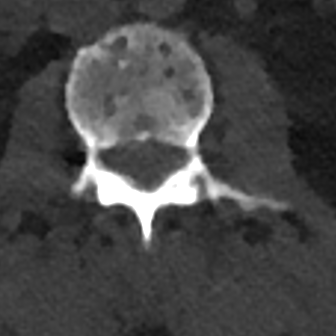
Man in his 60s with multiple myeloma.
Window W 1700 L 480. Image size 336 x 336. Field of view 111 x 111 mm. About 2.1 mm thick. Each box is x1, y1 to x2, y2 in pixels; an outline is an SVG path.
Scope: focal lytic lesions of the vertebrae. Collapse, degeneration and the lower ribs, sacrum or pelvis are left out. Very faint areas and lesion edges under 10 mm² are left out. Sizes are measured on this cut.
Transverse CT image centered on the spine, 40 keV virtual monoenergetic image; low-dose, no contrast.
Region: lumbar spine.
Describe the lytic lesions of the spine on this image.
Osteolytic lesion, 7 x 4 mm, at x1=104 y1=94 x2=116 y2=115. 5 x 4 mm osteolytic lesion, at x1=157 y1=43 x2=171 y2=56.
In all, two osteolytic lesions on this image. The largest measures 7 x 4 mm.